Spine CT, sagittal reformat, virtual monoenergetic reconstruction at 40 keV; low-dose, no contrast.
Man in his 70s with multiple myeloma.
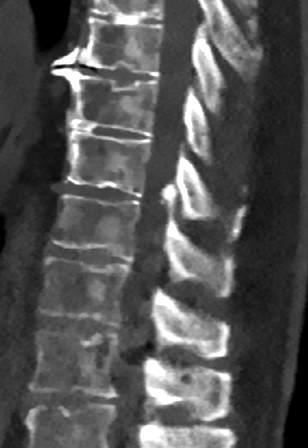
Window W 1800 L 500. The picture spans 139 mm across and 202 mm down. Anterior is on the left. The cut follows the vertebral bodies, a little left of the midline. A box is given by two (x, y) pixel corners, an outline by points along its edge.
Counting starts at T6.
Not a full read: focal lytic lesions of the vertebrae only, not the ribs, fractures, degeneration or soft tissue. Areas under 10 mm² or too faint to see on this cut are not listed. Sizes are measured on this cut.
The image shows T6 to L2.
Levels:
T6: (233, 0)-(256, 30); T7: (92, 0)-(260, 78); T8: (59, 18)-(223, 112); T9: (55, 70)-(208, 156); T10: (68, 126)-(243, 239); T11: (51, 187)-(232, 296); T12: (40, 257)-(227, 358); L1: (29, 330)-(230, 420); L2: (27, 405)-(234, 447)
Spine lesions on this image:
- 11 x 8 mm osteolytic lesion, at (100, 27)-(121, 43).
- 18 x 12 mm osteolytic lesion, at (81, 84)-(110, 119).
- 4 x 3 mm osteolytic lesion, at (144, 99)-(151, 107).
- 6 x 4 mm osteolytic lesion, at (98, 146)-(106, 156).
- 6 x 4 mm osteolytic lesion, at (51, 229)-(63, 238).
- 15 x 10 mm osteolytic lesion, outline (105, 337) (108, 339) (108, 354) (102, 358) (102, 365) (97, 368) (96, 352) (94, 350) (87, 350) (87, 348) (94, 350).